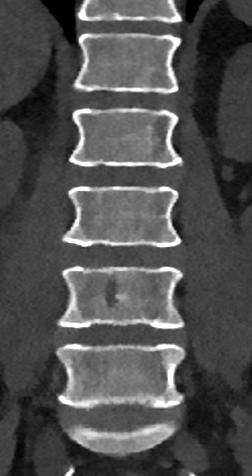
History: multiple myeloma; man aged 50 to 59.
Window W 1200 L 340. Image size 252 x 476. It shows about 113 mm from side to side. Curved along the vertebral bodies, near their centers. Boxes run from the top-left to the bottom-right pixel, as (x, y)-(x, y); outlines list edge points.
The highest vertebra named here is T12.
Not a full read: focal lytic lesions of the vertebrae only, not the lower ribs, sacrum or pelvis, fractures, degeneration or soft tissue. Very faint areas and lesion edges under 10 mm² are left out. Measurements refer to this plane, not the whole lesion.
Spine CT, coronal reformat, virtual monoenergetic reconstruction at 40 keV; non-contrast, dual-layer spectral CT.
Levels shown: T12 to L5.
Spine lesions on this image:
Osteolytic lesion, 12 by 6 mm, at (104, 279)-(118, 305).